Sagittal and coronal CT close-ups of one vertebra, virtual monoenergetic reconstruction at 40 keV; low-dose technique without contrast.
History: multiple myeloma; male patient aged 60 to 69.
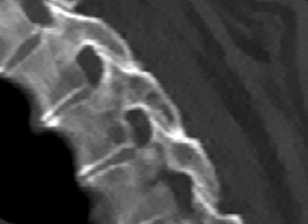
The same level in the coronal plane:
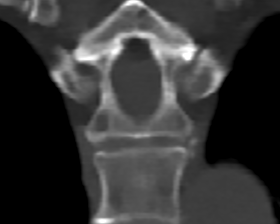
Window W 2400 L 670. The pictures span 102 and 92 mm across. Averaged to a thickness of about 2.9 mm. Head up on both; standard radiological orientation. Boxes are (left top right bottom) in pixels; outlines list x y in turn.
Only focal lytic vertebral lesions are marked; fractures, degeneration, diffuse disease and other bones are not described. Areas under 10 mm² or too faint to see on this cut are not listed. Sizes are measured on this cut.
The pictures show the thoracic spine.
The pictures are centered on T4. Neighbors in view: T2, T3, T5 and T6.
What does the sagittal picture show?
[{"label": "lytic lesion", "size": "6 by 4 mm", "location": "(109 125 122 144)"}]
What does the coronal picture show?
[{"label": "lytic lesion", "size": "6 by 3 mm", "location": "(97 114 107 132)"},
{"label": "lytic lesion", "size": "7 by 4 mm", "location": "(109 186 122 207)"},
{"label": "lytic lesion", "size": "5 by 3 mm", "location": "(159 186 172 195)"}]
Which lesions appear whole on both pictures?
Sagittal (109 125 122 144) matches coronal (97 114 107 132); AP 4 mm, transverse 3 mm, craniocaudal 6 mm.